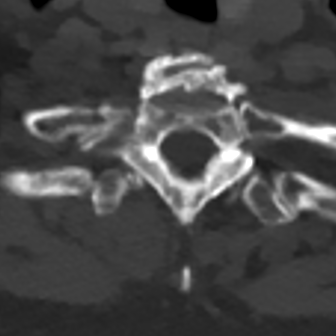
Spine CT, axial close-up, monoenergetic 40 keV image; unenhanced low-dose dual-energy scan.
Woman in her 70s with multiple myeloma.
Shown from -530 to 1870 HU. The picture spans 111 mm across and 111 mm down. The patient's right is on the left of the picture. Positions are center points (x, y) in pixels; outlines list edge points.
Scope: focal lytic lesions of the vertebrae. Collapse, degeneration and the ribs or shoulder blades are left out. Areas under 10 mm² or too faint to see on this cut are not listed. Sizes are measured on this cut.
Region: cervical and thoracic spine.
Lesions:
0.5 x 0.3 cm focal osteolytic lesion, at center (213, 125).
Total: one focal osteolytic lesion.